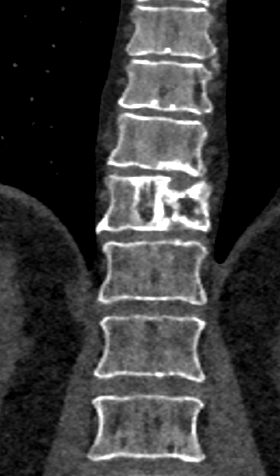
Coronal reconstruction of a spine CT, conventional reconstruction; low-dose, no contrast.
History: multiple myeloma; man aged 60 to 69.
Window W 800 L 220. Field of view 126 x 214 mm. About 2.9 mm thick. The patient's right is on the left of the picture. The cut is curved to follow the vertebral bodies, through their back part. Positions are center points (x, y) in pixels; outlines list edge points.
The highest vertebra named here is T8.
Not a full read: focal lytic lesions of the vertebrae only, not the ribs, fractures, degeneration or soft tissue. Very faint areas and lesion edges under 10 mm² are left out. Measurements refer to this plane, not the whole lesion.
Vertebrae in view: T8 to L2.
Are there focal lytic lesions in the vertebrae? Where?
9 mm osteolytic lesion, at center (198, 93). Osteolytic lesion, 10 mm, seen as 3 separate areas, of which the first was measured, center (187, 208), center (146, 214) and center (147, 191). 7 mm osteolytic lesion, at center (150, 327).
In all, three osteolytic lesions on this image.